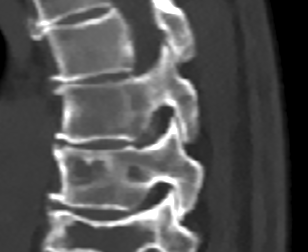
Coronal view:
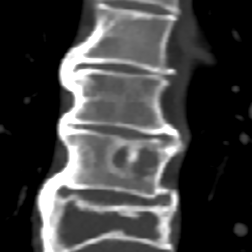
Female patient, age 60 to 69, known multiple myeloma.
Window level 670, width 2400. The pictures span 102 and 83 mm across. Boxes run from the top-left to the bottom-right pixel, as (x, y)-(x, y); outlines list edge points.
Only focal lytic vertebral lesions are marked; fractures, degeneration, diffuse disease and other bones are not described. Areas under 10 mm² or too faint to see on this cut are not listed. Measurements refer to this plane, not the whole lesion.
Spine CT, one level in sagittal and coronal reformats, 40 keV virtual monoenergetic image; unenhanced low-dose dual-energy scan.
The pictures show the thoracic spine.
Centered on T7. Neighbors in view: T5, T6, T8 and T9.
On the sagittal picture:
| Label | Size on this cut | Position |
|---|---|---|
| osteolytic lesion | 1.1 x 0.8 cm | (69, 157)-(101, 183) |
| osteolytic lesion | 0.5 x 0.4 cm | (129, 166)-(141, 179) |
| osteolytic lesion | partly shown | (68, 221)-(149, 251) |
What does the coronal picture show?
| Label | Size on this cut | Position |
|---|---|---|
| osteolytic lesion | 1.0 x 0.7 cm | in 2 parts (size of the first), (134, 148)-(157, 177) and (112, 148)-(125, 166) |
| osteolytic lesion | 3.3 x 1.4 cm | outline (70, 203) (79, 211) (91, 211) (100, 215) (116, 213) (131, 220) (149, 212) (157, 219) (154, 225) (156, 237) (145, 238) (127, 234) (121, 228) (113, 228) (69, 245) (62, 240) (59, 225) (65, 207) |